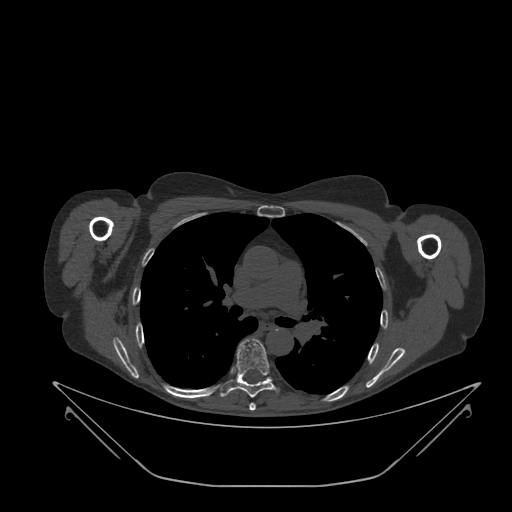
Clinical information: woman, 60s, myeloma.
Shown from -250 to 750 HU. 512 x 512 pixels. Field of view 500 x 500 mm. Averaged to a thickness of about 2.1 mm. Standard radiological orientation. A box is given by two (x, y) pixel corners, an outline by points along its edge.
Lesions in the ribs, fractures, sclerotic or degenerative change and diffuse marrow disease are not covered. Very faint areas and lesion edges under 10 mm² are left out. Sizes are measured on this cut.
Transverse CT image of the body, conventional image; non-contrast, dual-layer spectral CT.
Thoracic spine.
The slice cuts parts of T6 and T7.
Vertebra: (220, 339)-(278, 396).
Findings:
Focal osteolytic lesion, 20 by 9 mm, at (243, 340)-(253, 358); mean about 20 HU. Focal osteolytic lesion, 6 by 4 mm, at (250, 361)-(254, 365).
Total: two focal osteolytic lesions. The largest measures 20 by 9 mm.